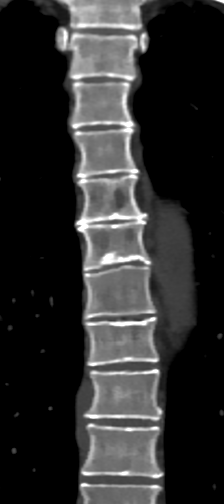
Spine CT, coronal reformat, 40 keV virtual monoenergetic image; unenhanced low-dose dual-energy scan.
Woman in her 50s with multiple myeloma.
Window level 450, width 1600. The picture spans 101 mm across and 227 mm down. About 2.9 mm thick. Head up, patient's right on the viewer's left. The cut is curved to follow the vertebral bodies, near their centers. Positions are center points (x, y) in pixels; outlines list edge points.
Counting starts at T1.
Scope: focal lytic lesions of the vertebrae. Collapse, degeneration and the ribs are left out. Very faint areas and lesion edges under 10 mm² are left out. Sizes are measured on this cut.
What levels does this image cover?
The image shows T1 to T11.
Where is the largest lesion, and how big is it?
Focal osteolytic lesion, 0.9 x 0.6 cm, at center (120, 198).
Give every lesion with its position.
- Focal osteolytic lesion, 0.9 x 0.6 cm, at center (120, 198).
- Focal osteolytic lesion, 0.6 x 0.3 cm, at center (128, 234).
- Focal osteolytic lesion, 0.6 x 0.2 cm, at center (134, 333).